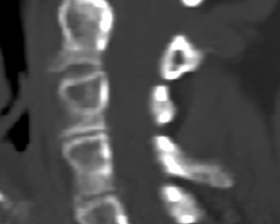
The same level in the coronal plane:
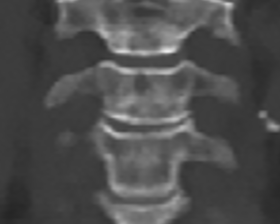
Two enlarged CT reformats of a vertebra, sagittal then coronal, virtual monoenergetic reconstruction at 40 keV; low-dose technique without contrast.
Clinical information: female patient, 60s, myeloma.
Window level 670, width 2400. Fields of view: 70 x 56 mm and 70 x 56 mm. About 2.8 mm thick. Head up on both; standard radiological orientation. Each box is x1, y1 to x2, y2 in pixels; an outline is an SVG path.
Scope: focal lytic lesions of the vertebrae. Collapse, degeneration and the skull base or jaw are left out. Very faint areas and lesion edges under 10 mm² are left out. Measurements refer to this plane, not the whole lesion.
Region: cervical spine.
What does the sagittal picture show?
Focal osteolytic lesion, 5 by 4 mm, at x1=67 y1=84 x2=84 y2=100.
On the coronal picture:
Focal osteolytic lesion, partly visible, outline M127 0H141V7H153L159 12L151 16H137L131 10L133 5Z.
Focal osteolytic lesion, 7 by 4 mm, at x1=100 y1=68 x2=114 y2=95.
Focal osteolytic lesion, 6 by 4 mm, at x1=172 y1=70 x2=193 y2=88.
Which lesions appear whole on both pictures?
Sagittal x1=67 y1=84 x2=84 y2=100 matches coronal x1=172 y1=70 x2=193 y2=88; AP 4 mm, transverse 5 mm, craniocaudal 5 mm.